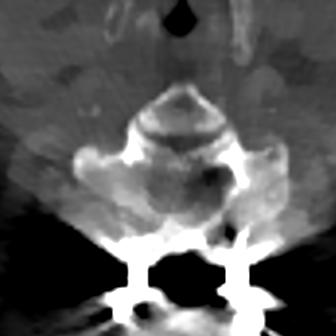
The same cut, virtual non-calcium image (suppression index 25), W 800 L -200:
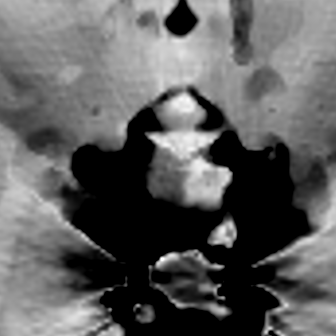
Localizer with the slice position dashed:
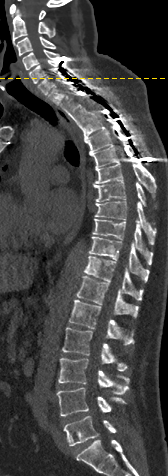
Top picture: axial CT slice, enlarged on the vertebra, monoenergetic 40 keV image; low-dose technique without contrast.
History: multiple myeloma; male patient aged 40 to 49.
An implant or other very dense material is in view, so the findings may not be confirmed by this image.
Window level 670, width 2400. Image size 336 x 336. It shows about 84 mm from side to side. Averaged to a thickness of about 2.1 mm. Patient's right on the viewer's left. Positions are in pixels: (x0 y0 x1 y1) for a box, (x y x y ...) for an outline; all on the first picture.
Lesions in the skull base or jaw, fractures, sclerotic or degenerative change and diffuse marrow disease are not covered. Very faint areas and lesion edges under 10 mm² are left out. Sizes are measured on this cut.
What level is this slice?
Levels in the slice: C5 and C6.
The vertebra's cross-section is at (74 122 291 259).
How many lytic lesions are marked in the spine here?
No lytic lesion is recorded on this cut.